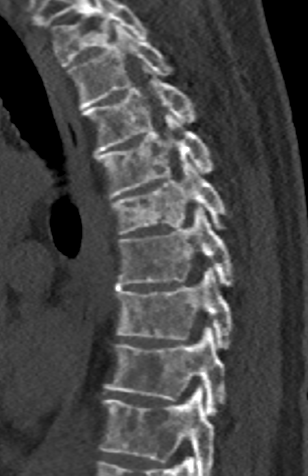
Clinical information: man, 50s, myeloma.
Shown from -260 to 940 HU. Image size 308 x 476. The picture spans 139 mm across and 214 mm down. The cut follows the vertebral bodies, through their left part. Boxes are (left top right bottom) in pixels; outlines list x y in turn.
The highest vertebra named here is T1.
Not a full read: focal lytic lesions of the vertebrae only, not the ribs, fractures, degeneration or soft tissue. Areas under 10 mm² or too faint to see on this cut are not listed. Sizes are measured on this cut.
Spine CT, sagittal reformat, conventional reconstruction; low-dose, no contrast.
Vertebrae in view: T1 to T11.
Spine lesions on this image:
10 x 6 mm focal osteolytic lesion, in 3 parts (size of the first), (82 17 98 33), (44 2 65 16) and (63 13 80 22). 12 x 6 mm focal osteolytic lesion, at (55 29 77 48). 9 x 7 mm focal osteolytic lesion, at (107 117 125 135). 6 x 3 mm focal osteolytic lesion, at (129 164 137 176). 6 x 3 mm focal osteolytic lesion, at (153 143 160 155). Focal osteolytic lesion, 4 x 3 mm, at (155 166 163 173). Focal osteolytic lesion, 9 x 5 mm, at (143 262 163 274). 21 x 14 mm focal osteolytic lesion, outline (148 353 154 353 158 356 158 362 162 370 156 382 156 388 149 391 146 389 145 385 149 382 146 374 140 375 136 384 132 387 125 387 122 383 123 380 131 370 138 367 138 360 140 357). Focal osteolytic lesion, 7 x 3 mm, at (214 368 220 382). Focal osteolytic lesion, 23 x 12 mm, in 2 parts (size of the first), outline (155 408 163 409 169 413 167 418 157 428 176 434 176 439 171 449 166 452 162 458 157 455 159 444 157 439 148 430 144 418 145 413) and (127 410 137 431). Focal osteolytic lesion, partly shown, at (123 472 145 475).
Summary: eleven focal osteolytic lesions.